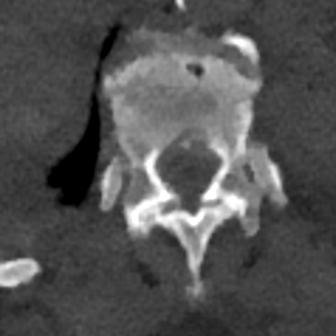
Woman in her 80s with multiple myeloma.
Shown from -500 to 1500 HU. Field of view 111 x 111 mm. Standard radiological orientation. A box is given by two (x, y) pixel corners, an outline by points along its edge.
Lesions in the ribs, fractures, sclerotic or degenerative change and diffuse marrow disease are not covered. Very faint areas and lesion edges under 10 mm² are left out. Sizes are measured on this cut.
Axial CT slice, enlarged on the vertebra, 40 keV virtual monoenergetic image; non-contrast, dual-layer spectral CT.
Region: thoracic spine.
Vertebra: (105, 39)-(259, 235).
Recorded lesions:
No lytic lesion is recorded on this cut.